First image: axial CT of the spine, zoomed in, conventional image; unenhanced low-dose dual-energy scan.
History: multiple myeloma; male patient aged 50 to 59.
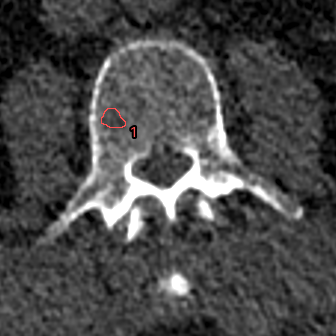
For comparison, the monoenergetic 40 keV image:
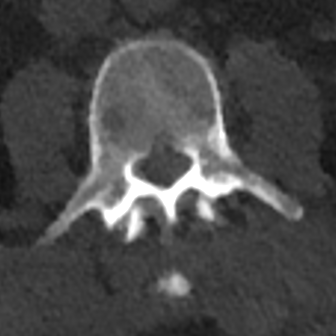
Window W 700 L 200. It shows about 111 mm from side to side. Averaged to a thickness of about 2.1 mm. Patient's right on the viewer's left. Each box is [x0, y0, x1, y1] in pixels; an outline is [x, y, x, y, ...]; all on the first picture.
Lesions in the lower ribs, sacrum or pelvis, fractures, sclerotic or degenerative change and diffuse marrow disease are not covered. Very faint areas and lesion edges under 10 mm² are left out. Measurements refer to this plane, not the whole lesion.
Region: lumbar spine.
Vertebra: [43, 38, 302, 241].
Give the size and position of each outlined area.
1. Focal lytic lesion, 8 x 6 mm, at [102, 109, 124, 126].